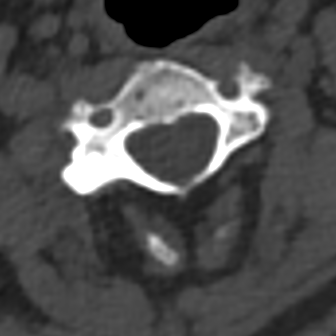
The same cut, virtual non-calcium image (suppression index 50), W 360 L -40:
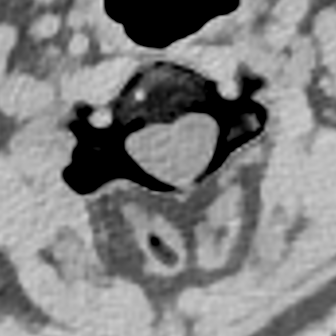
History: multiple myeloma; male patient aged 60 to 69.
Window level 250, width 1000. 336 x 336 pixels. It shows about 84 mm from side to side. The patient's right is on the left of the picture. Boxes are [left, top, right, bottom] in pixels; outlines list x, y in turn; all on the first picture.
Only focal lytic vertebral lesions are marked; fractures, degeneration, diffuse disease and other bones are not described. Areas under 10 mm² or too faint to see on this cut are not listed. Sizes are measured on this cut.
First image: axial CT of the spine, zoomed in, conventional reconstruction; non-contrast, dual-layer spectral CT.
The slice lies in the cervical spine.
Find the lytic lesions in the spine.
No lytic lesion was outlined on this cut.